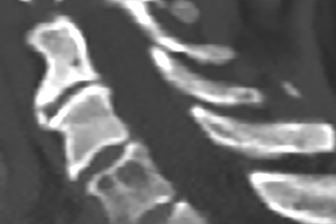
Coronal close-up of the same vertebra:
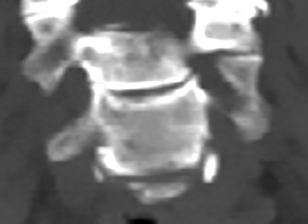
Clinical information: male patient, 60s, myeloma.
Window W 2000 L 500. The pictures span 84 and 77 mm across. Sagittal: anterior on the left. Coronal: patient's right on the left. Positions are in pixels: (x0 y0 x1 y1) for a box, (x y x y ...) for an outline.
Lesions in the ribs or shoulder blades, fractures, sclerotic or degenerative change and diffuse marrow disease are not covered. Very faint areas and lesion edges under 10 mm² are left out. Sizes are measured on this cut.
Spine CT, one level in sagittal and coronal reformats, 40 keV virtual monoenergetic image; low-dose, no contrast.
Region: cervical and thoracic spine.
Centered on C6. Also in view: C4, C5, C7 and T1.
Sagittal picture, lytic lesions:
- Lytic lesion, 0.4 x 0.4 cm, at (97 174 112 191).
- Lytic lesion, 0.8 x 0.6 cm, at (117 162 147 185).
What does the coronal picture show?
No lytic lesion was outlined on this cut.